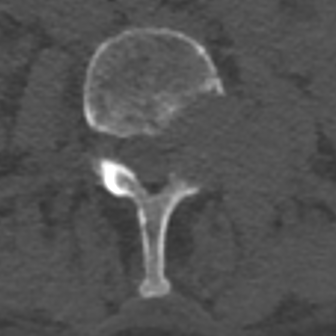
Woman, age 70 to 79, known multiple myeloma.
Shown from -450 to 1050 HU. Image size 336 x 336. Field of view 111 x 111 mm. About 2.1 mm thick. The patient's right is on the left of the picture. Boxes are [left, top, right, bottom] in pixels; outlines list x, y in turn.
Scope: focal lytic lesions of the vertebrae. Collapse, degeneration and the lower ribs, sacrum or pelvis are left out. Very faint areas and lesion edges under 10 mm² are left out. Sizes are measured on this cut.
Transverse CT image centered on the spine, standard (polyenergetic) image; low-dose, no contrast.
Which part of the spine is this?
Region: lumbar spine.
Vertebra: [84, 28, 222, 296].
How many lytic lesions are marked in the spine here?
One osteolytic lesion.
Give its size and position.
- 12 x 8 mm osteolytic lesion, outline [138, 40, 145, 44, 145, 53, 148, 56, 144, 74, 138, 74, 125, 67, 126, 61, 137, 55, 134, 44].